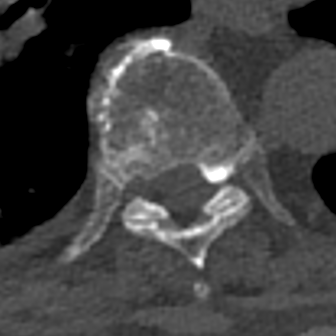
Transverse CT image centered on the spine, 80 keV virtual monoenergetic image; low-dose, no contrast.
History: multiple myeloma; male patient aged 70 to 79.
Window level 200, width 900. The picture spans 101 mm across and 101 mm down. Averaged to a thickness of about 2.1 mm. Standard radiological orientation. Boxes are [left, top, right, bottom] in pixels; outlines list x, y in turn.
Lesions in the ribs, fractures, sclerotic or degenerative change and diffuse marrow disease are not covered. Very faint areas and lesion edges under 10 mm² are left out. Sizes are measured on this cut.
Thoracic spine.
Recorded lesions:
[{"label": "lytic lesion", "size": "14 x 10 mm", "location": "outline [153, 64, 156, 68, 164, 64, 170, 74, 170, 80, 165, 85, 163, 94, 150, 104, 137, 95, 130, 94, 126, 90, 126, 83, 139, 82, 151, 71]"}]